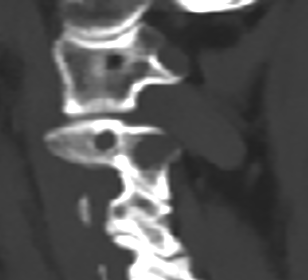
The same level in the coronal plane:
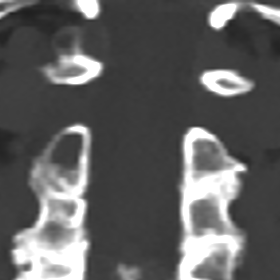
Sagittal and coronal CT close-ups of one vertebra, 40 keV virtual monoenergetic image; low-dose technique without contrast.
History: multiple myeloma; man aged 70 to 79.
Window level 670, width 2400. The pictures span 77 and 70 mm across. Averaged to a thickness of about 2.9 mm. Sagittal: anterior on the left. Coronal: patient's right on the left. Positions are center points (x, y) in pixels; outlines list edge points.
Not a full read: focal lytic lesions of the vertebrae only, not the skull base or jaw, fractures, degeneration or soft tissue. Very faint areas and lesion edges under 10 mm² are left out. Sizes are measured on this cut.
Region: cervical spine.
The pictures are centered on C2. Neighbors in view: C1, C3 and C4.
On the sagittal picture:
- 8 by 7 mm focal osteolytic lesion, at center (149, 150).
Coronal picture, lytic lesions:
8 by 5 mm focal osteolytic lesion, at center (66, 148).
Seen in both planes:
The lesion at center (149, 150) (sagittal) is the one at center (66, 148) (coronal): 7 mm front to back, 6 mm side to side, 8 mm tall.